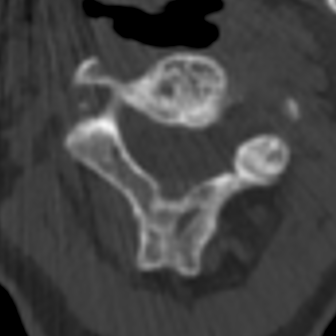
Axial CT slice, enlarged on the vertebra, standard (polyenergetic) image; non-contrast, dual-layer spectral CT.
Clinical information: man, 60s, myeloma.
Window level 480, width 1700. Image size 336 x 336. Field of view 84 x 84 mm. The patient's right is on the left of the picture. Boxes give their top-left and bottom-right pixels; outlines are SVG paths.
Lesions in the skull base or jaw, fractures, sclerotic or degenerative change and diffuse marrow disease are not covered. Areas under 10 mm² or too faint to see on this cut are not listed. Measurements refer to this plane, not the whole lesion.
Levels in the slice: C2 and C3.
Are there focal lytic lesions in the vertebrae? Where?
No focal lytic lesion is marked on this image.